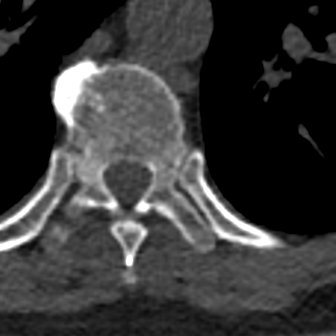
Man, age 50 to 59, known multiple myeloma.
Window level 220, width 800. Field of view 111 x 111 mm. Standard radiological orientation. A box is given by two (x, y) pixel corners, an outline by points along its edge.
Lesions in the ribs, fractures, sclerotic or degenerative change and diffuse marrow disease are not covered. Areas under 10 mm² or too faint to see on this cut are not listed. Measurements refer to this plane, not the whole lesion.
Axial CT of the spine, zoomed in, standard (polyenergetic) image; low-dose technique without contrast.
Region: thoracic spine.
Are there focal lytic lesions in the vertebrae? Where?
- Focal lytic lesion, 1.2 x 0.7 cm, at (76, 106)-(103, 137).
- Focal lytic lesion, 0.6 x 0.4 cm, at (118, 144)-(134, 155).